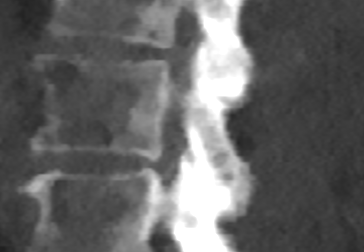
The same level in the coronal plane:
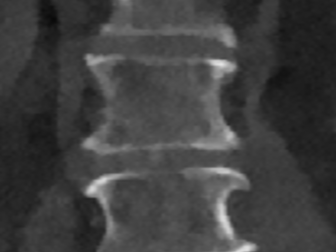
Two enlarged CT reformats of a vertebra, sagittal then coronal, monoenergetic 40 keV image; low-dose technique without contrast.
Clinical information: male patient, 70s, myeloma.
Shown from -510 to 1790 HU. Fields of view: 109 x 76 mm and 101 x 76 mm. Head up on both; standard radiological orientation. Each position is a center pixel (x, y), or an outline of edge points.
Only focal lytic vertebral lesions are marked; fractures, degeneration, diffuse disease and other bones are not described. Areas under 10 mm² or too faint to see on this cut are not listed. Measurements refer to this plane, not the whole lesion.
Thoracic and lumbar spine.
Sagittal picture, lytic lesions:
Focal lytic lesion, 10 x 8 mm, at center (62, 76). Focal lytic lesion, 13 x 4 mm, at center (61, 201).
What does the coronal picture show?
11 x 10 mm focal lytic lesion, at center (130, 76). Focal lytic lesion, 7 x 5 mm, at center (122, 211). Focal lytic lesion, 9 x 7 mm, at center (200, 219).
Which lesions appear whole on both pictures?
The lesion at center (62, 76) (sagittal) is the one at center (130, 76) (coronal): 9 mm front to back, 11 mm side to side, 10 mm tall.
The lesion at center (61, 201) (sagittal) is the one at center (122, 211) (coronal): 4 mm front to back, 6 mm side to side, 13 mm tall.